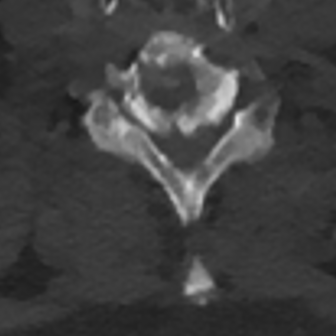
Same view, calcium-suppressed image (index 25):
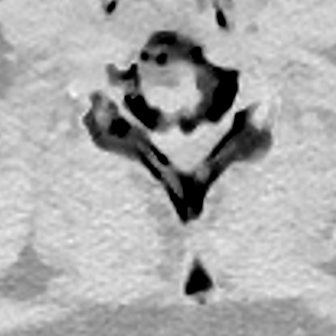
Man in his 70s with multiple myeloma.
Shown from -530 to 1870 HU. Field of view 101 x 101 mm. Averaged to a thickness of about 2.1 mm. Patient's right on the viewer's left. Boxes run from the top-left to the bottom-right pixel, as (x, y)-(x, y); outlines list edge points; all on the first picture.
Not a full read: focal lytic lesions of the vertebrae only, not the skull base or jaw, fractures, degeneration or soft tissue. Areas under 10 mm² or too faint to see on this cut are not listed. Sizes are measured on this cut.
First image: axial CT slice, enlarged on the vertebra, 40 keV virtual monoenergetic image; low-dose, no contrast.
Cervical spine.
Levels in the slice: C5, C6 and C7.
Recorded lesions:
Lytic lesion, 20 by 14 mm, at (138, 64)-(197, 111).
In all, one lytic lesion on this image.